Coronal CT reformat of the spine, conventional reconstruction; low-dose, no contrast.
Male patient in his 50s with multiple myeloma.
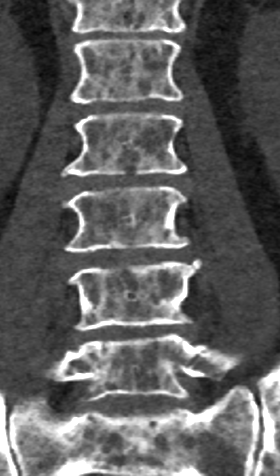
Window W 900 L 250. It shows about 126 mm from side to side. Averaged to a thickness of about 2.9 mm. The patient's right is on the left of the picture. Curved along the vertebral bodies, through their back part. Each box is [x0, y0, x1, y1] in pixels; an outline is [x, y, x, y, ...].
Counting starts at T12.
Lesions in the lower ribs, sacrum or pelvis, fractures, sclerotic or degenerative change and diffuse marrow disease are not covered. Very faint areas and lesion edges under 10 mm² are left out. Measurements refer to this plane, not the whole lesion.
The image shows T12 to L5.
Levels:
T12: [71, 0, 184, 32]; L1: [71, 40, 182, 101]; L2: [63, 114, 186, 174]; L3: [65, 187, 188, 252]; L4: [69, 260, 201, 331]; L5: [50, 335, 235, 399]
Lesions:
6 mm focal osteolytic lesion, at [124, 12, 131, 22].
12 mm focal osteolytic lesion, at [84, 49, 96, 73]; about 80 HU inside.
7 mm focal osteolytic lesion, at [139, 81, 150, 94].
15 mm focal osteolytic lesion, at [143, 45, 171, 70]; about 80 HU inside.
20 mm focal osteolytic lesion, in 2 parts (size of the first), [134, 120, 171, 163] and outline [90, 122, 98, 122, 104, 125, 98, 147, 102, 148, 105, 146, 104, 149, 109, 155, 104, 160, 99, 151, 94, 151, 91, 157, 91, 159, 95, 161, 93, 168, 86, 169, 84, 166, 84, 156, 90, 153, 86, 128]; about 70 HU inside.
14 mm focal osteolytic lesion, in 2 parts (size of the first), [118, 145, 138, 173] and [113, 120, 125, 131]; about 80 HU inside.
16 mm focal osteolytic lesion, in 3 parts (size of the first), [99, 204, 129, 230], [139, 204, 163, 223] and [84, 229, 95, 242]; about 60 HU inside.
15 mm focal osteolytic lesion, in 4 parts (size of the first), [107, 269, 138, 297], outline [160, 271, 167, 271, 169, 275, 175, 276, 176, 287, 169, 296, 164, 296, 159, 300, 149, 299, 152, 294, 156, 297, 162, 295, 162, 290, 158, 284, 158, 274], [124, 300, 151, 317] and [82, 274, 97, 301]; about 90 HU inside.
9 mm focal osteolytic lesion, at [71, 360, 89, 371].
46 mm focal osteolytic lesion, in 2 parts (size of the first), outline [153, 342, 159, 345, 157, 348, 159, 351, 166, 345, 185, 359, 196, 358, 213, 367, 194, 368, 190, 364, 177, 363, 168, 358, 169, 353, 159, 351, 153, 368, 159, 381, 157, 388, 141, 389, 135, 381, 120, 384, 124, 379, 122, 375, 126, 373, 124, 370, 128, 367, 111, 364, 114, 360, 123, 359, 120, 353, 124, 347, 131, 348, 139, 357, 145, 347] and [106, 383, 116, 388]; about 80 HU inside.